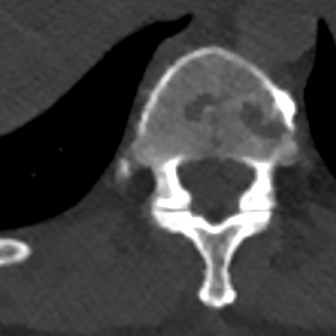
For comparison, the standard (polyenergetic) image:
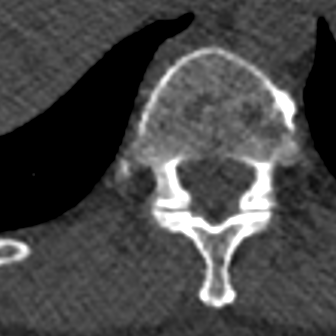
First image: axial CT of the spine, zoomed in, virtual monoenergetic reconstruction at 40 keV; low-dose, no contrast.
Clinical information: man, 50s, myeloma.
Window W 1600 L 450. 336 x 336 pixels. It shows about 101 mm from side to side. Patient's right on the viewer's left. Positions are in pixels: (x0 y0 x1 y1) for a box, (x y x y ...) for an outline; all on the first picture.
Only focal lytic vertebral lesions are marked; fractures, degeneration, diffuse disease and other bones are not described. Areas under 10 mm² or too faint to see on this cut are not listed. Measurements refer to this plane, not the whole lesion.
Thoracic spine.
The slice cuts parts of T11 and T12.
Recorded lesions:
| Label | Size on this cut | Position |
|---|---|---|
| focal osteolytic lesion | 1.1 x 0.5 cm | outline (205 93 214 97 216 101 207 105 198 119 188 119 185 107) |
| focal osteolytic lesion | 1.5 x 0.7 cm | outline (245 102 256 106 263 113 262 123 277 121 284 125 284 131 276 138 252 131 251 127 240 119) |